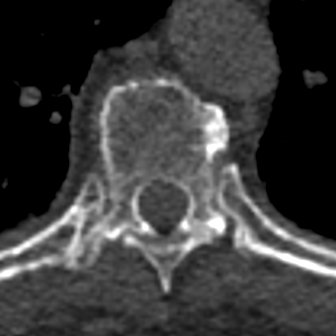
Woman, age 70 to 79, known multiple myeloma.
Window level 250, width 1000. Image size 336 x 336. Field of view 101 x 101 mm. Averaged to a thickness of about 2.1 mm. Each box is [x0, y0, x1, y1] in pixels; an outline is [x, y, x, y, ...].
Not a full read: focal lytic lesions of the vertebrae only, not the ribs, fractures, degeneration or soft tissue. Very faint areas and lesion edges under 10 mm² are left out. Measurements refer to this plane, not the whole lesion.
Spine CT, axial close-up, standard (polyenergetic) image; low-dose technique without contrast.
Thoracic spine.
Levels in the slice: T8 and T9.
T9 lies at [68, 77, 228, 269].
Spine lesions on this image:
| Label | Size on this cut | Position |
|---|---|---|
| lytic lesion | 24 x 13 mm | in 2 parts (size of the first), outline [127, 96, 133, 96, 137, 102, 161, 102, 166, 106, 167, 112, 154, 123, 153, 130, 145, 135, 144, 145, 138, 149, 131, 168, 118, 169, 113, 161, 113, 149, 122, 143, 122, 139, 115, 137, 113, 130, 126, 109] and [164, 86, 179, 101] |